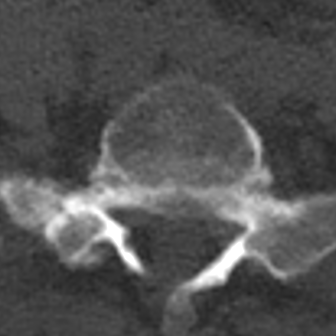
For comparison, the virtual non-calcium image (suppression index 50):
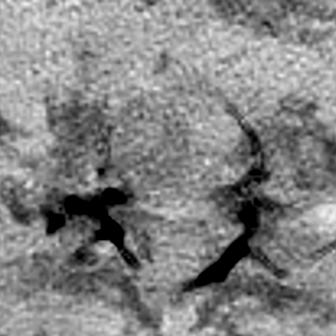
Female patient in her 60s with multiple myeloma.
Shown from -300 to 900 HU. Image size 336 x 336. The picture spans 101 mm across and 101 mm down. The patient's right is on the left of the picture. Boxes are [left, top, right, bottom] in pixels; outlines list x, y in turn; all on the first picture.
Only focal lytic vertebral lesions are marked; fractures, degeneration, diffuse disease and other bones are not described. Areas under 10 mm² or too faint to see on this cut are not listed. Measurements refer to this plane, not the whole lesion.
First image: axial CT of the spine, zoomed in, virtual monoenergetic reconstruction at 80 keV; unenhanced low-dose dual-energy scan.
Lumbar spine.
Vertebra: [99, 77, 269, 180].
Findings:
No lytic lesion is recorded on this cut.